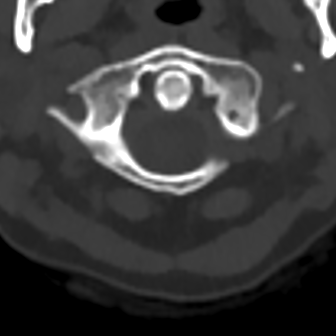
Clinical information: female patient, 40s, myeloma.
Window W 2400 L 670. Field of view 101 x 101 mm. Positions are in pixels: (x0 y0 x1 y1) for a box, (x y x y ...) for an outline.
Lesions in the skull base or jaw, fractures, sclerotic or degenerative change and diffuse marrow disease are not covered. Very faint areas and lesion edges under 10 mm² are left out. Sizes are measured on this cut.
Spine CT, axial close-up, monoenergetic 40 keV image; low-dose, no contrast.
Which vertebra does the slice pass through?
The slice cuts parts of C1 and C2.
C1 lies at (47 45 290 194).
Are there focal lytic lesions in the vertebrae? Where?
No lytic lesion is recorded on this cut.